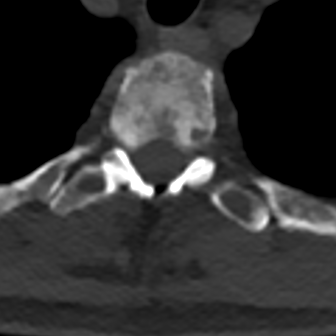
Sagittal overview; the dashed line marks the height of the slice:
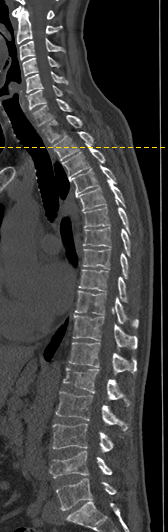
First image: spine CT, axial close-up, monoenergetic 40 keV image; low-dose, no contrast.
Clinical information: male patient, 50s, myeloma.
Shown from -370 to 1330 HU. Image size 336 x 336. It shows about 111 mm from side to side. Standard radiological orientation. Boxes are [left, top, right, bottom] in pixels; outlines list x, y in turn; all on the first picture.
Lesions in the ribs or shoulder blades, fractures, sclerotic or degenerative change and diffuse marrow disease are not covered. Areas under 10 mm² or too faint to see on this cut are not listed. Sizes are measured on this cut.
The slice cuts parts of T2 and T3.
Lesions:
6 x 4 mm lytic lesion, at [191, 129, 206, 142].
8 x 5 mm lytic lesion, at [79, 176, 103, 192].
12 x 7 mm lytic lesion, at [221, 190, 248, 220].